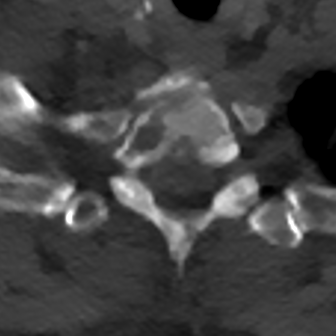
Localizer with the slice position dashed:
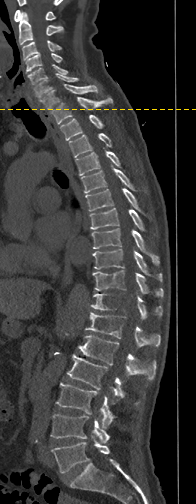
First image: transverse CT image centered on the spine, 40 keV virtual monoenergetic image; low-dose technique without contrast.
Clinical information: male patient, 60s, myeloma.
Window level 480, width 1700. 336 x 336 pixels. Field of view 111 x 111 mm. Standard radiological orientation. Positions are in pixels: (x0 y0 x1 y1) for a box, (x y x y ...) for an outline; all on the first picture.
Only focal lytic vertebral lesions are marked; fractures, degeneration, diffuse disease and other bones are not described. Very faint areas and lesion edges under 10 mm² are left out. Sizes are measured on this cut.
Levels in the slice: C7, T1 and T2.
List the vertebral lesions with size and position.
| Finding | Size | Location |
|---|---|---|
| focal lytic lesion | 14 by 8 mm | outline (150 115 159 115 160 122 165 127 163 138 153 149 142 151 133 149 131 146 134 137 138 129 149 121) |